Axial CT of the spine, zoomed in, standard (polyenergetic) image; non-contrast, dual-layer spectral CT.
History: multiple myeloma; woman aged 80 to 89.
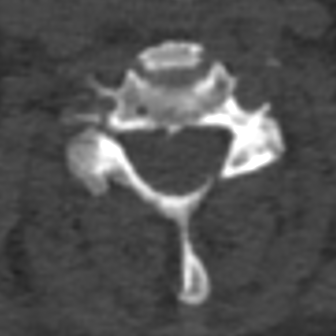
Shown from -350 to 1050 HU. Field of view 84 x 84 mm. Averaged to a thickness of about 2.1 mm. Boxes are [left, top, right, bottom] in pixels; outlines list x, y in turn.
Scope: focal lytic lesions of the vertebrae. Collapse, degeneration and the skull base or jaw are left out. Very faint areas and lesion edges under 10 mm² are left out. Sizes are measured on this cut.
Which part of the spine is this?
Cervical spine.
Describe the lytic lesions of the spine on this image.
No lytic lesion was outlined on this cut.